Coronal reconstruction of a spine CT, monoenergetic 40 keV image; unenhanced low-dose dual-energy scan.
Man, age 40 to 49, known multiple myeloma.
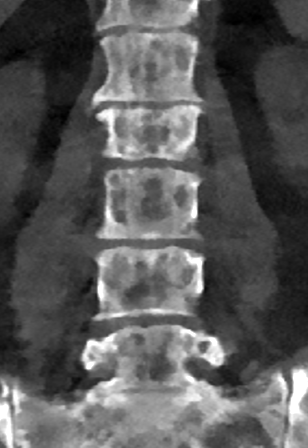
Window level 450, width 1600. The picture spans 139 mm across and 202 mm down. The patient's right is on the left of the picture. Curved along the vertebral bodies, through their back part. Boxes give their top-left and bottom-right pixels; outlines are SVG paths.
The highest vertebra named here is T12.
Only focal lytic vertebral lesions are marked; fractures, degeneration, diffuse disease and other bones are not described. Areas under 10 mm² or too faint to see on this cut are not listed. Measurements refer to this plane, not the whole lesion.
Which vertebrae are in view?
The image shows T12 to L5.
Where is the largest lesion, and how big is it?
24 x 15 mm osteolytic lesion, outline M165 335L169 336L166 339V353L164 356L175 370L168 373L161 381L150 380L149 373L145 372L142 376L144 382L140 381L135 372L137 365L147 367L150 365V361L144 360L143 355L147 354L151 356L155 353L158 354L160 352L159 346L165 340Z.
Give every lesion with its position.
6 x 3 mm osteolytic lesion, at x1=129 y1=66 x2=138 y2=76.
8 x 3 mm osteolytic lesion, at x1=115 y1=120 x2=122 y2=136.
8 x 5 mm osteolytic lesion, at x1=114 y1=208 x2=125 y2=222.
6 x 5 mm osteolytic lesion, at x1=174 y1=193 x2=186 y2=205.
12 x 7 mm osteolytic lesion, outline M137 283L148 285L149 292L145 296H140L133 301H129L124 292Z.
8 x 5 mm osteolytic lesion, at x1=182 y1=267 x2=192 y2=284.
24 x 15 mm osteolytic lesion, outline M165 335L169 336L166 339V353L164 356L175 370L168 373L161 381L150 380L149 373L145 372L142 376L144 382L140 381L135 372L137 365L147 367L150 365V361L144 360L143 355L147 354L151 356L155 353L158 354L160 352L159 346L165 340Z.
5 x 4 mm osteolytic lesion, at x1=200 y1=342 x2=208 y2=352.